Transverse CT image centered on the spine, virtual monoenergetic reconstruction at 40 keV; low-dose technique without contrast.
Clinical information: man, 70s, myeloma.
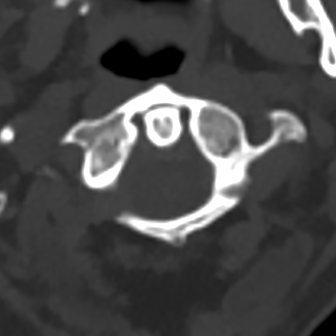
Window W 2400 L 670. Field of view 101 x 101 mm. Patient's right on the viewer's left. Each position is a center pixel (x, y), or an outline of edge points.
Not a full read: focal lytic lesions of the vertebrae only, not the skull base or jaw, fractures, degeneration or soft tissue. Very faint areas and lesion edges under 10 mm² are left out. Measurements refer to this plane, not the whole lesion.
Levels in the slice: C1 and C2.
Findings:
No lytic lesion was outlined on this cut.